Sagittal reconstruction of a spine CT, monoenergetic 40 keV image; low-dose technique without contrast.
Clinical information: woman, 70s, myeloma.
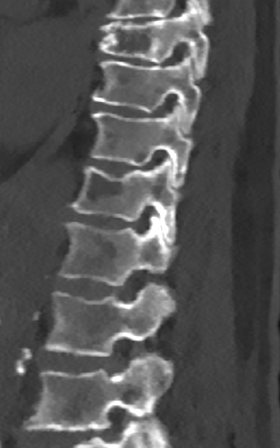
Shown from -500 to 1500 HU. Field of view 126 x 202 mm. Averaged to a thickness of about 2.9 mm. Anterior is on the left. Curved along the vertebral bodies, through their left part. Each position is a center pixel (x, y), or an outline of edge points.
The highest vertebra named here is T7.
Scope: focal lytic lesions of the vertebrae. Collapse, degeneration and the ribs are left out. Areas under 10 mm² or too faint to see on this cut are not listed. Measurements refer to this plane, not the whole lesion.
The image shows T7 to L3.
Spine lesions on this image:
17 by 10 mm focal osteolytic lesion, at center (132, 40). 4 by 4 mm focal osteolytic lesion, at center (139, 157). Focal osteolytic lesion, 16 by 12 mm, at center (103, 187). Focal osteolytic lesion, 6 by 4 mm, at center (156, 192). 13 by 5 mm focal osteolytic lesion, at center (105, 245).
Summary: five focal osteolytic lesions.